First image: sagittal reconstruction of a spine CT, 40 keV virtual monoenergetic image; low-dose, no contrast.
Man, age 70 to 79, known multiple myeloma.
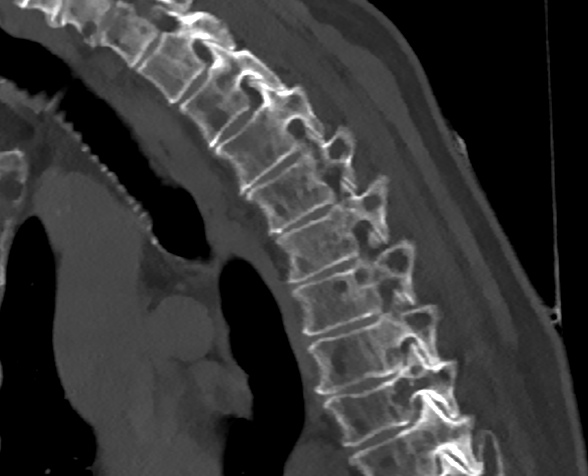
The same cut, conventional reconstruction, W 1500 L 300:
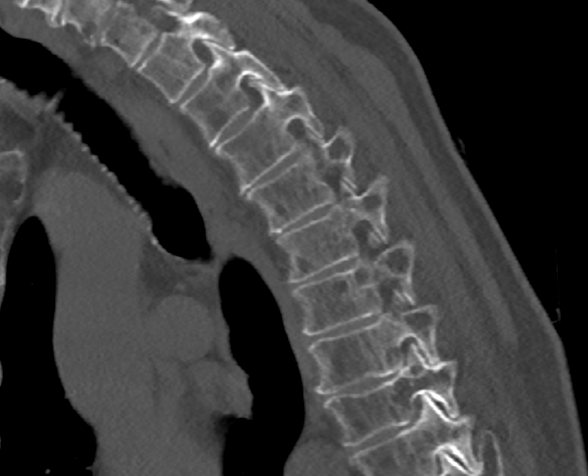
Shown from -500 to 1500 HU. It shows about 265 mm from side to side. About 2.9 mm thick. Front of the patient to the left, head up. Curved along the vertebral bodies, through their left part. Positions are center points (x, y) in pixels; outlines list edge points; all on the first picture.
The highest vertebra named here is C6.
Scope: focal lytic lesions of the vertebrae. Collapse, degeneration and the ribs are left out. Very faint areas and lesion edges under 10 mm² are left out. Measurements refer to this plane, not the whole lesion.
Levels shown: C6 to T11.
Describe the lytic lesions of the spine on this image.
8 by 6 mm lytic lesion, at center (88, 28).
10 by 3 mm lytic lesion, at center (119, 42).
18 by 12 mm lytic lesion, at center (212, 112).
11 by 9 mm lytic lesion, at center (236, 148).
12 by 9 mm lytic lesion, in 2 parts (size of the first), center (284, 190) and center (280, 209).
11 by 7 mm lytic lesion, in 4 parts (size of the first), center (330, 244), center (303, 263), center (335, 217) and center (344, 243).
12 by 6 mm lytic lesion, at center (339, 292).
4 by 3 mm lytic lesion, at center (361, 275).
9 by 7 mm lytic lesion, at center (398, 260).
16 by 7 mm lytic lesion, at center (339, 358).
7 by 5 mm lytic lesion, at center (391, 354).
7 by 6 mm lytic lesion, at center (423, 319).
18 by 6 mm lytic lesion, in 2 parts (size of the first), outline (345, 398) (352, 400) (351, 403) (356, 410) (358, 417) (365, 421) (369, 428) (366, 432) (358, 432) (353, 421) (346, 414) (342, 403) (342, 400) and center (372, 405).
19 by 12 mm lytic lesion, outline (403, 378) (408, 381) (410, 386) (414, 386) (419, 379) (428, 380) (428, 383) (425, 386) (416, 388) (409, 396) (408, 409) (404, 409) (400, 404) (395, 403) (392, 400) (392, 396) (396, 393) (394, 386).
Partly shown lytic lesion, in 2 parts, outline (384, 446) (387, 446) (395, 464) (406, 475) (401, 473) (395, 475) (375, 475) (375, 470) (381, 457) (381, 448) and outline (399, 441) (402, 441) (404, 450) (407, 453) (411, 452) (413, 446) (412, 442) (414, 441) (423, 441) (425, 446) (432, 447) (414, 453) (412, 455) (414, 464) (413, 468) (410, 469) (407, 465) (407, 461) (399, 457).